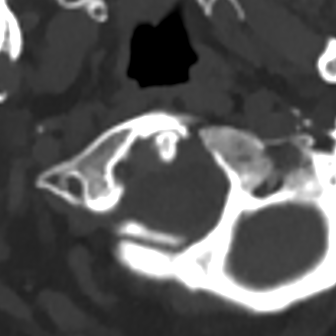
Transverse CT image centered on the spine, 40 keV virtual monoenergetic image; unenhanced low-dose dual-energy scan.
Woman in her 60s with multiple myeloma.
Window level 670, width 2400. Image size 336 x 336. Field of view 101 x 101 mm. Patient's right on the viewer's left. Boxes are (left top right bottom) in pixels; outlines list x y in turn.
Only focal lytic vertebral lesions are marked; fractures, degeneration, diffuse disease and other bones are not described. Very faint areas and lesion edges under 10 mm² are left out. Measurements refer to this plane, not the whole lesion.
Levels in the slice: C1 and C2.
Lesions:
No lytic lesion is recorded on this cut.